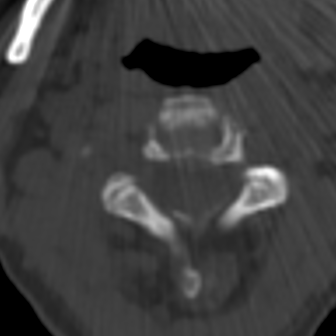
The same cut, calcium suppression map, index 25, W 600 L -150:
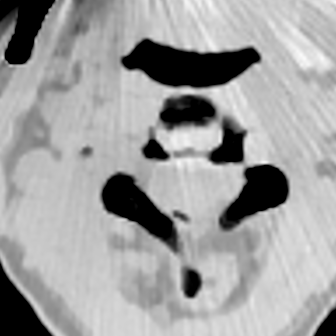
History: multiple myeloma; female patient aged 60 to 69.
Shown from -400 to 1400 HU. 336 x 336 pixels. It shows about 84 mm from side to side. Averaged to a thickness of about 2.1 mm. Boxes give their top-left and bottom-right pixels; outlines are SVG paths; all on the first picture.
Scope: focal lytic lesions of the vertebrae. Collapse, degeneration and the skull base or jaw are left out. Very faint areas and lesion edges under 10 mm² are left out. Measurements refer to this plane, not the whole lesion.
Top picture: transverse CT image centered on the spine, standard (polyenergetic) image; low-dose technique without contrast.
The slice cuts parts of C2 and C3.
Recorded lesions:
No lytic lesion was outlined on this cut.